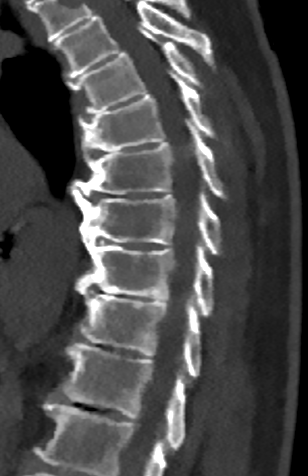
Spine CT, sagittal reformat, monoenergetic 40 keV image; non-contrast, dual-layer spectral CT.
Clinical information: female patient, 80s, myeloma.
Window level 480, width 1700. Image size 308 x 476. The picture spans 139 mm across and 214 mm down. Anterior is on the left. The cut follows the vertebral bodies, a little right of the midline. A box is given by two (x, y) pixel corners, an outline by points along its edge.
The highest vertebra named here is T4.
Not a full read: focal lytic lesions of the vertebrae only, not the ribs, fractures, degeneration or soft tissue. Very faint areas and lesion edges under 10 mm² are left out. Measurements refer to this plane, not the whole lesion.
Levels shown: T4 to L1.
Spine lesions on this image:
[{"label": "lytic lesion", "size": "partly shown", "location": "(58, 0)-(81, 8)"}]